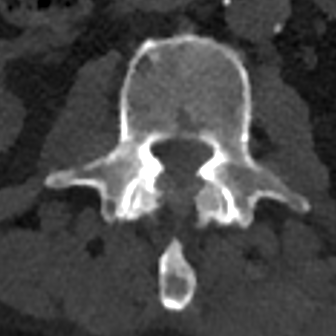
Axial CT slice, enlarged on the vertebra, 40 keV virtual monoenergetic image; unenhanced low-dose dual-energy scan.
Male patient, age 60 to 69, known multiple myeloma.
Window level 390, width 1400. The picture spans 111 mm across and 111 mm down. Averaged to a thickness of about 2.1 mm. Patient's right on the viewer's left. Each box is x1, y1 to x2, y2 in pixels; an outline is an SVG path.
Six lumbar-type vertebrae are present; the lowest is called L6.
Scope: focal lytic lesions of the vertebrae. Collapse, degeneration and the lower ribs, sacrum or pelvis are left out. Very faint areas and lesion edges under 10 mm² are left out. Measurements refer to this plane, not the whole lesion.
The slice lies in the lumbar spine.
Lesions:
Osteolytic lesion, 8 x 6 mm, at x1=136 y1=55 x2=155 y2=77.
Total: one osteolytic lesion.